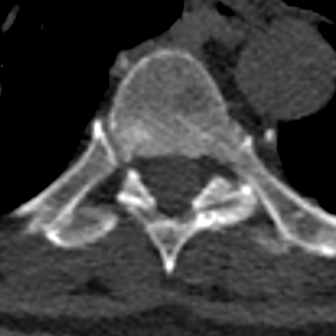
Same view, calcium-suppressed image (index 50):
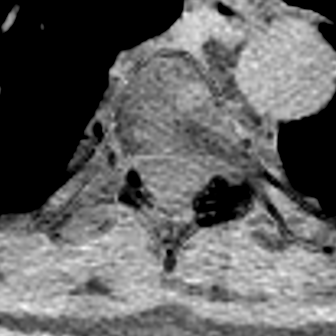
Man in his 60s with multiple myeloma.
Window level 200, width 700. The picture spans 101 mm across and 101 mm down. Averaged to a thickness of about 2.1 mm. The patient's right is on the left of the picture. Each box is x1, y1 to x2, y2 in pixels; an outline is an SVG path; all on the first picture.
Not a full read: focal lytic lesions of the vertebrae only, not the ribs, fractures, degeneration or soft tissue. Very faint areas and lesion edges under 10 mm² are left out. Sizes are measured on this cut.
Top picture: spine CT, axial close-up, monoenergetic 80 keV image; low-dose, no contrast.
The slice lies in the thoracic spine.
Vertebra: x1=108 y1=48 x2=249 y2=271.
Lesions:
| Label | Size on this cut | Position |
|---|---|---|
| focal osteolytic lesion | 1.0 x 0.8 cm | x1=176 y1=84 x2=208 y2=115 |